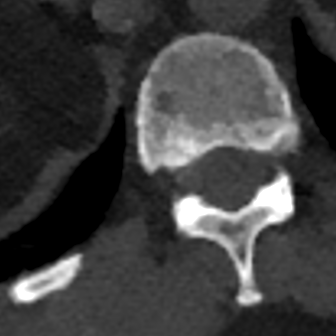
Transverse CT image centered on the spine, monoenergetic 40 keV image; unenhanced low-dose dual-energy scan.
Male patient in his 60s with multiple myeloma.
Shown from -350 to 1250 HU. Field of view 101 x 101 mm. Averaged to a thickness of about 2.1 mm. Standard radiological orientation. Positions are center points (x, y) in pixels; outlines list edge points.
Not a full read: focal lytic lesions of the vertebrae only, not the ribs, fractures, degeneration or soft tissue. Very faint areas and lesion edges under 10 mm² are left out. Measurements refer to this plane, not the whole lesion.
The slice lies in the thoracic spine.
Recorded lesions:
No lytic lesion is recorded on this cut.